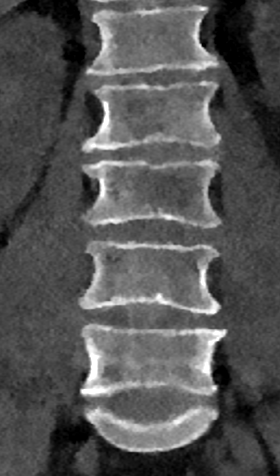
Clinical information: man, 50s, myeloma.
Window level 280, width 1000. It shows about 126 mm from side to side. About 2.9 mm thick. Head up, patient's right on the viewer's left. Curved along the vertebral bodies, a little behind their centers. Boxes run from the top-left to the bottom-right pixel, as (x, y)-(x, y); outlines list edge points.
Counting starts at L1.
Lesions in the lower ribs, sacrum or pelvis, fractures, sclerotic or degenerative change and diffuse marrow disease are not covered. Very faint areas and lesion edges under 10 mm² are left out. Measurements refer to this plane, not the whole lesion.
Coronal reconstruction of a spine CT, 40 keV virtual monoenergetic image; low-dose technique without contrast.
Vertebrae in view: L1 to L5.
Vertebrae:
L1: (87, 7)-(216, 74); L2: (83, 82)-(220, 148); L3: (83, 161)-(218, 226); L4: (80, 241)-(218, 313); L5: (80, 325)-(225, 393)
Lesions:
No focal lytic lesion is marked on this image.